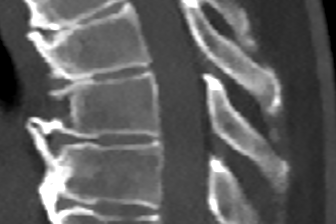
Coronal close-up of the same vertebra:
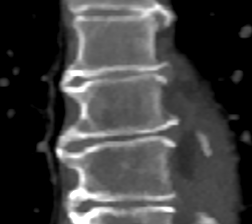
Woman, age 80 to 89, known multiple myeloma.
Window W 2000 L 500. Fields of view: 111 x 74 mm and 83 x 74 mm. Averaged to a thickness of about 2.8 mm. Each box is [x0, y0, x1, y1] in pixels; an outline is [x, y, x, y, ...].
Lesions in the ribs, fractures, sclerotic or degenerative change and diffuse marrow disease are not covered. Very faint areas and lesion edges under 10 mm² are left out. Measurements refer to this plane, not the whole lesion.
Sagittal and coronal CT close-ups of one vertebra, monoenergetic 40 keV image; non-contrast, dual-layer spectral CT.
Region: thoracic spine.
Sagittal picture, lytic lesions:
| Label | Size on this cut | Position |
|---|---|---|
| focal lytic lesion | partly visible | [75, 215, 95, 223] |
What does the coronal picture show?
No focal lytic lesion is marked on this image.